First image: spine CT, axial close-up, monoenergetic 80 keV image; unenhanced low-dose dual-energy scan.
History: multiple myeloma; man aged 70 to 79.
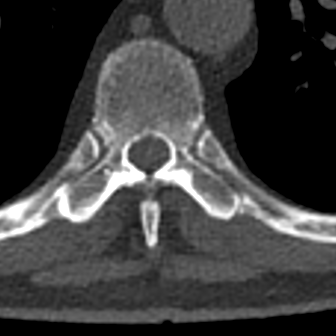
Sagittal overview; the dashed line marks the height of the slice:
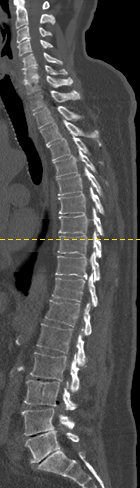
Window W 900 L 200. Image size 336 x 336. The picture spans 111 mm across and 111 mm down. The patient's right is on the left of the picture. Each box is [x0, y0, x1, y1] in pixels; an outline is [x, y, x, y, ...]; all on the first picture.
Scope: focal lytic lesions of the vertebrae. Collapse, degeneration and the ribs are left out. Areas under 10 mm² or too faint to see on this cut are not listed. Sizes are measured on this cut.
Levels in the slice: T8 and T9.
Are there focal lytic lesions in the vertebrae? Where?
No lytic lesion is recorded on this cut.